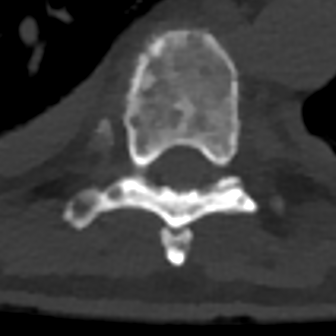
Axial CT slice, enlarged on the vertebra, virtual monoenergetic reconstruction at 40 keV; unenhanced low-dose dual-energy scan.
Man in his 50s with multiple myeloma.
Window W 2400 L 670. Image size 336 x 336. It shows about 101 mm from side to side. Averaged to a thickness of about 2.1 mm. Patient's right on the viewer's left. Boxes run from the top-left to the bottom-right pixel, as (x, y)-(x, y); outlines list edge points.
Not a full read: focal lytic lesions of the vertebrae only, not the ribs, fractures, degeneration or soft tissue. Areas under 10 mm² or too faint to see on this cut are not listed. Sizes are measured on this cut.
Region: thoracic spine.
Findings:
- 0.6 x 0.4 cm focal osteolytic lesion, at (193, 114)-(205, 131).